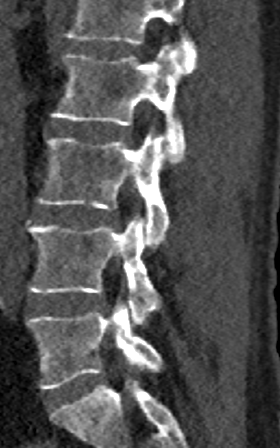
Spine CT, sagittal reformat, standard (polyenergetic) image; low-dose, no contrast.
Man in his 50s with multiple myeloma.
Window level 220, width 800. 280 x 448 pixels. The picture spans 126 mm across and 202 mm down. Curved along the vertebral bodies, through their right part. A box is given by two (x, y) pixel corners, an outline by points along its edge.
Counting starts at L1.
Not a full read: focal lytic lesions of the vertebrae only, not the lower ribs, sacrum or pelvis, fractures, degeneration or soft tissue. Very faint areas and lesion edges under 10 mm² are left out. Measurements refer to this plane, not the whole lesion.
Levels shown: L1 to L5.
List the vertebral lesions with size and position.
Osteolytic lesion, 1.0 x 0.8 cm, outline (108, 81) (116, 81) (122, 86) (123, 94) (118, 100) (110, 100) (103, 87) (103, 84).
Osteolytic lesion, 1.7 x 1.4 cm, seen as 2 separate areas, of which the first was measured, outline (97, 150) (102, 150) (101, 156) (104, 159) (104, 162) (102, 164) (102, 172) (100, 175) (95, 176) (91, 182) (86, 179) (82, 158) (78, 155) (74, 160) (74, 163) (78, 167) (71, 169) (73, 161) (69, 157) (73, 152) (82, 153) (84, 151) (89, 151) (93, 153) and (64, 183)-(74, 192).
Osteolytic lesion, 0.6 x 0.4 cm, at (82, 237)-(91, 247).